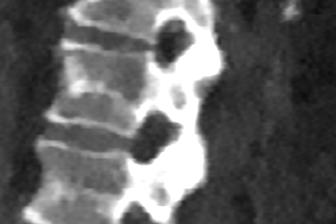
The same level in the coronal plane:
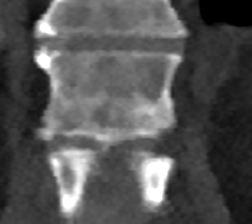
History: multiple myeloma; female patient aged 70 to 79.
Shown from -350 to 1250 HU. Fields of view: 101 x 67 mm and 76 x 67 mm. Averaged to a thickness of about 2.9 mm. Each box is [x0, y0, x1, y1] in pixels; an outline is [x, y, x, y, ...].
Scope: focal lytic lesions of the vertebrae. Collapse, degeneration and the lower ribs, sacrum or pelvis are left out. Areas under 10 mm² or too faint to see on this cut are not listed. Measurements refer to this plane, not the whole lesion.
Sagittal and coronal CT close-ups of one vertebra, virtual monoenergetic reconstruction at 40 keV; non-contrast, dual-layer spectral CT.
Thoracic and lumbar spine.
Centered on T12. Neighbors in view: T11 and L1.
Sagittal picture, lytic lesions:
11 mm lytic lesion, outline [129, 68, 140, 71, 138, 77, 142, 85, 135, 99, 125, 98, 119, 88, 108, 87, 113, 79, 121, 78, 123, 72].
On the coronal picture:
10 mm lytic lesion, outline [150, 68, 163, 69, 163, 84, 156, 99, 141, 95, 142, 87, 149, 83, 142, 80, 148, 76].
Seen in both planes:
The lesion at [108, 68, 142, 99] (sagittal) is the one at [141, 68, 163, 99] (coronal): 10 mm front to back, 7 mm side to side, 9 mm tall.